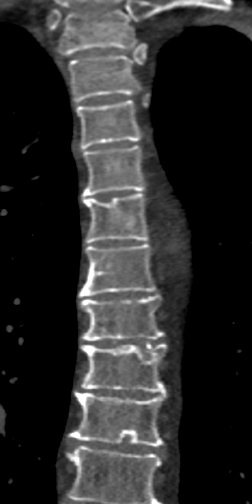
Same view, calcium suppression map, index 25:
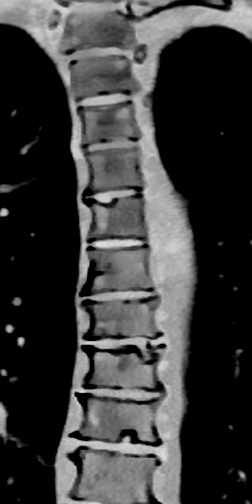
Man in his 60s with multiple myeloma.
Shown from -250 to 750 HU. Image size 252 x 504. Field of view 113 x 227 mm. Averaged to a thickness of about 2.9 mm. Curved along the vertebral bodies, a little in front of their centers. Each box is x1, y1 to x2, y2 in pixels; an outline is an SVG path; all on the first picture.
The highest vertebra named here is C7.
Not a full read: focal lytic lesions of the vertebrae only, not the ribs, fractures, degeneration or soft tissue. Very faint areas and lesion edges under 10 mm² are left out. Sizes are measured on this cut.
First image: coronal CT reformat of the spine, standard (polyenergetic) image; unenhanced low-dose dual-energy scan.
Vertebrae in view: C7 to T10.
Findings:
9 x 5 mm focal osteolytic lesion, at x1=94 y1=157 x2=104 y2=174. 12 x 6 mm focal osteolytic lesion, at x1=96 y1=207 x2=108 y2=232. Focal osteolytic lesion, 10 x 5 mm, at x1=88 y1=404 x2=98 y2=424. Focal osteolytic lesion, 9 x 3 mm, at x1=143 y1=409 x2=150 y2=428.
Total: four focal osteolytic lesions. Largest: 12 x 6 mm.